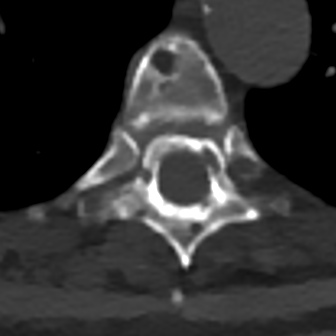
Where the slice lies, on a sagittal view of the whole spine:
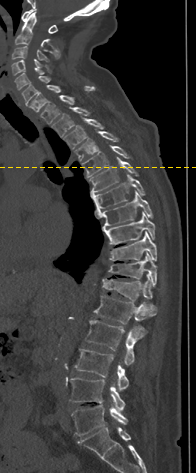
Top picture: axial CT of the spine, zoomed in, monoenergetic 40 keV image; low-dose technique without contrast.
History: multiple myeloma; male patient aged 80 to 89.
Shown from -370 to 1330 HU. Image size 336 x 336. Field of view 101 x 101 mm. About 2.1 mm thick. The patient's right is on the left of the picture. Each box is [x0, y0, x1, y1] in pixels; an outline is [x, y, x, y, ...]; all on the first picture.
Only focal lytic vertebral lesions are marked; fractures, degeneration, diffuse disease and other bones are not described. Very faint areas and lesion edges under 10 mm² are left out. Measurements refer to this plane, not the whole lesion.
The slice cuts parts of T5 and T6.
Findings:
| Label | Size on this cut | Position |
|---|---|---|
| focal lytic lesion | 8 mm | [153, 50, 174, 72] |
| focal lytic lesion | 8 mm | [201, 148, 220, 170] |